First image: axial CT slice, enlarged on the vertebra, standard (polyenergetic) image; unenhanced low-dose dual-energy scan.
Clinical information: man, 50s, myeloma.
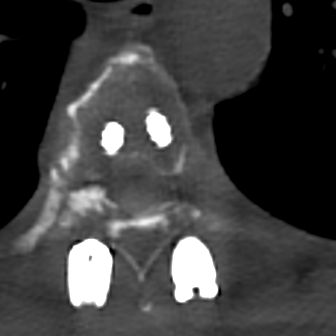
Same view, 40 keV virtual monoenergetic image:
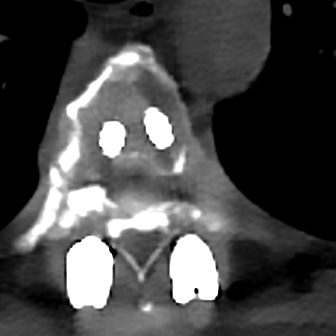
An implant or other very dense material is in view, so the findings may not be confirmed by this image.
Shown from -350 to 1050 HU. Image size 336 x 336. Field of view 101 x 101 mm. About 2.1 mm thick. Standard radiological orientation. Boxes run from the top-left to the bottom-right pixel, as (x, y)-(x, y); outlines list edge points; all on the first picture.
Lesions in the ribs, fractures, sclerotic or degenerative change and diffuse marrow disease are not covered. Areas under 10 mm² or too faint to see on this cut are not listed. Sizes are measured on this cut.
The slice lies in the thoracic spine.
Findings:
No lytic lesion was outlined on this cut.